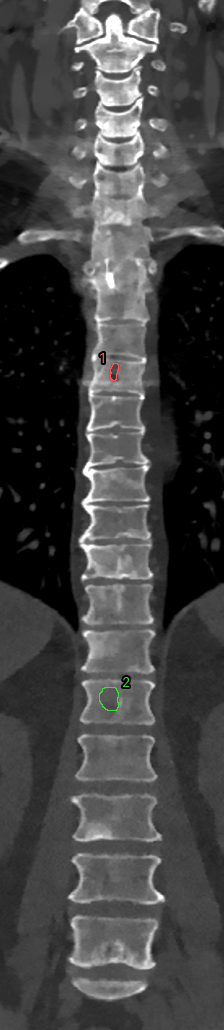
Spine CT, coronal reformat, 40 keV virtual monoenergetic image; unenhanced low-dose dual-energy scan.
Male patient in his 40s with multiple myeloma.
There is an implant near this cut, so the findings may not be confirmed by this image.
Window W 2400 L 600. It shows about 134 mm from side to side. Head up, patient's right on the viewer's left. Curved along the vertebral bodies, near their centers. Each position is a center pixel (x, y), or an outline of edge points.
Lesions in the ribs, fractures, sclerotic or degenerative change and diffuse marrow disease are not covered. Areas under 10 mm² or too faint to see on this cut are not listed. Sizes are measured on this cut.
Vertebrae in view: C1 to L5.
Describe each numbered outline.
1. 10 x 4 mm lytic lesion, at center (114, 371).
2. 14 x 11 mm lytic lesion, at center (108, 698).